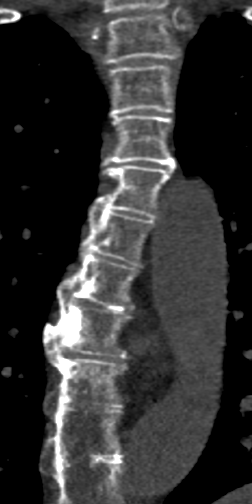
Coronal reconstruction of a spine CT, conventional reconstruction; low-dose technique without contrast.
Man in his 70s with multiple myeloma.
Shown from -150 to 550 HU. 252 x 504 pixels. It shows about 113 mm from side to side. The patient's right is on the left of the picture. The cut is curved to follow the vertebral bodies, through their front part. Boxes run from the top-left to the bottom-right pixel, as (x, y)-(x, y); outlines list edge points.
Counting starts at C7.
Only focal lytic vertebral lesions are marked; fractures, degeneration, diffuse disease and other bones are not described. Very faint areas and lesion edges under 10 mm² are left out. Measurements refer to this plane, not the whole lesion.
Levels shown: C7 to T10.
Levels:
C7: (103, 0)-(167, 12)
T1: (103, 15)-(178, 63)
T2: (109, 66)-(174, 114)
T3: (109, 116)-(175, 166)
T4: (97, 165)-(171, 215)
T5: (83, 207)-(151, 265)
T6: (57, 254)-(137, 308)
T7: (44, 299)-(129, 357)
T8: (49, 348)-(124, 409)
T9: (51, 408)-(120, 503)
T10: (55, 458)-(123, 503)
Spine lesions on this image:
4 x 3 mm lytic lesion, at (118, 46)-(125, 54). 4 x 3 mm lytic lesion, at (120, 24)-(127, 32). Lytic lesion, 8 x 2 mm, at (148, 41)-(164, 46). 9 x 6 mm lytic lesion, at (120, 77)-(138, 90). Lytic lesion, 4 x 3 mm, at (82, 380)-(89, 388). Partly visible lytic lesion, outline (74, 412) (99, 414) (102, 437) (99, 450) (90, 446) (87, 453) (89, 466) (99, 469) (104, 476) (95, 484) (100, 503) (71, 503) (66, 490) (66, 471) (73, 465) (68, 459) (74, 442) (68, 439) (64, 429) (68, 425) (68, 415).
Summary: six lytic lesions.